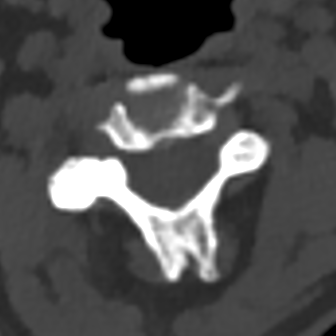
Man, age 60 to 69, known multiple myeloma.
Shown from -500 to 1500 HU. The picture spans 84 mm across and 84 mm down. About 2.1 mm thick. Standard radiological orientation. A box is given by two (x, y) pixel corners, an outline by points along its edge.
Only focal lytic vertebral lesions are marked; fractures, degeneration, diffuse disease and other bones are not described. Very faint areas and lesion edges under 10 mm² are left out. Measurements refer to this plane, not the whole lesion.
Axial CT of the spine, zoomed in, virtual monoenergetic reconstruction at 40 keV; low-dose, no contrast.
Levels in the slice: C2 and C3.
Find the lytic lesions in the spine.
No lytic lesion is recorded on this cut.